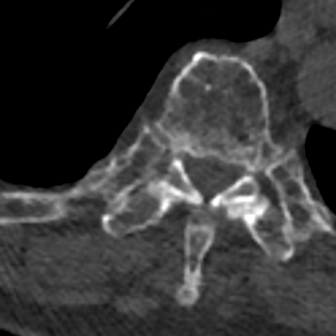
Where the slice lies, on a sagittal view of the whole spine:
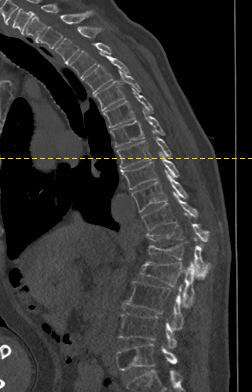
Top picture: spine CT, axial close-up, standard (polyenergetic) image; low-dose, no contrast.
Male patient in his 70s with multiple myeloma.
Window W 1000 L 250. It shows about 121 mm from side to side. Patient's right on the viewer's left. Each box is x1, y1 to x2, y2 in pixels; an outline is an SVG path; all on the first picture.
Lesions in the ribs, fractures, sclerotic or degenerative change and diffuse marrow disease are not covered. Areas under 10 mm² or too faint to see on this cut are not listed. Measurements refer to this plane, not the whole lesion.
Levels in the slice: T8 and T9.
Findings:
Focal lytic lesion, 14 by 11 mm, seen as 2 separate areas, of which the first was measured, outline M183 79L197 85L203 94L215 93L216 98L205 108L201 105L200 99L196 97L194 109L188 113L184 109L187 99L179 91V85Z and x1=233 y1=71 x2=259 y2=100.
Focal lytic lesion, 10 by 6 mm, at x1=229 y1=115 x2=248 y2=140.
Focal lytic lesion, 5 by 3 mm, at x1=263 y1=144 x2=270 y2=156.